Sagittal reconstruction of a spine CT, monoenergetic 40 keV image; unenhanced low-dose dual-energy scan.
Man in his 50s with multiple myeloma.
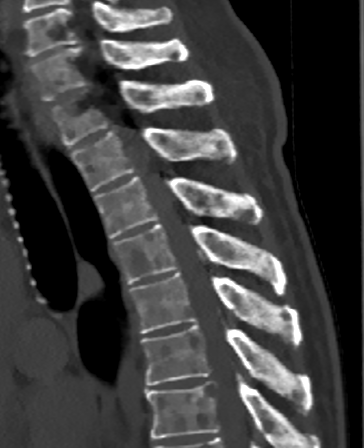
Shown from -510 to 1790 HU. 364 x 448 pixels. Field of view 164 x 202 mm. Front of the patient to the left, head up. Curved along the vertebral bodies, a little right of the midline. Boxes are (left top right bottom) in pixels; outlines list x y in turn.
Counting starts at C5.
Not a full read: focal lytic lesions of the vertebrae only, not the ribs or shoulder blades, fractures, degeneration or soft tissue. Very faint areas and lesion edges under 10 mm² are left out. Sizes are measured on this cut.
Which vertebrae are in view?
Vertebrae in view: C5 to T8.
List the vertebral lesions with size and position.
8 x 8 mm focal lytic lesion, at (48 24 65 40).
6 x 4 mm focal lytic lesion, at (71 57 81 70).
12 x 6 mm focal lytic lesion, at (76 93 92 115).
4 x 3 mm focal lytic lesion, at (86 165 94 172).
13 x 9 mm focal lytic lesion, outline (132 249 141 249 143 251 149 267 146 272 138 276 135 276 130 272 132 266).
5 x 4 mm focal lytic lesion, at (161 346 170 356).
8 x 5 mm focal lytic lesion, at (186 333 198 348).
6 x 3 mm focal lytic lesion, at (158 398 165 409).
7 x 5 mm focal lytic lesion, at (175 417 185 431).
8 x 5 mm focal lytic lesion, at (197 414 208 428).
6 x 5 mm focal lytic lesion, at (205 386 215 396).